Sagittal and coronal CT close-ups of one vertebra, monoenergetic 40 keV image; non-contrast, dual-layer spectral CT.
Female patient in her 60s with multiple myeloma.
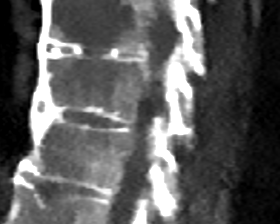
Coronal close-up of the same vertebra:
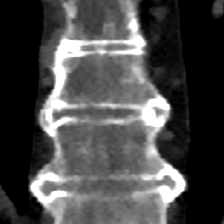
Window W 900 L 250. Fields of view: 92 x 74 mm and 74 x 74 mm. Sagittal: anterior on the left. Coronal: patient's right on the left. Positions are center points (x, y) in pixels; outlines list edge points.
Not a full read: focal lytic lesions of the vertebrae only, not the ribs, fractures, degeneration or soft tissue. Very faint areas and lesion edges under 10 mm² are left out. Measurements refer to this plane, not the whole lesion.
The pictures show the thoracic spine.
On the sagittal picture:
[{"label": "lytic lesion", "size": "partly visible", "location": "outline (54, 0) (119, 0) (133, 11) (133, 25) (121, 31) (108, 47) (86, 47) (81, 42) (67, 39) (52, 22) (51, 5)"},
{"label": "lytic lesion", "size": "23 mm", "location": "outline (80, 59) (105, 60) (113, 64) (116, 74) (111, 82) (113, 91) (109, 97) (93, 93) (86, 98) (78, 92) (72, 99) (59, 99) (54, 95) (51, 89) (54, 75) (49, 71) (49, 64) (57, 61) (68, 67)"},
{"label": "lytic lesion", "size": "14 mm", "location": "outline (53, 126) (62, 130) (62, 138) (65, 142) (56, 151) (59, 163) (51, 167) (46, 165) (43, 158) (45, 147) (43, 138)"}]
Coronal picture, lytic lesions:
[{"label": "lytic lesion", "size": "partly visible", "location": "outline (77, 0) (117, 0) (116, 10) (106, 11) (105, 22) (99, 35) (89, 37) (82, 26) (75, 24) (75, 15) (78, 10) (75, 4)"},
{"label": "lytic lesion", "size": "20 mm", "location": "outline (81, 59) (98, 67) (102, 67) (108, 61) (115, 63) (122, 68) (119, 84) (104, 95) (96, 97) (69, 93) (66, 89) (69, 74)"},
{"label": "lytic lesion", "size": "14 mm", "location": "outline (111, 127) (114, 128) (114, 134) (120, 145) (122, 162) (119, 168) (111, 168) (106, 154) (109, 145) (104, 142) (106, 138) (101, 135) (105, 128)"}]
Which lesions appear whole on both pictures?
The lesion at center (82, 79) (sagittal) is the one at center (94, 78) (coronal): 23 mm front to back, 19 mm side to side, 13 mm tall.
Sagittal center (54, 146) matches coronal center (111, 147); AP 7 mm, transverse 7 mm, craniocaudal 14 mm.